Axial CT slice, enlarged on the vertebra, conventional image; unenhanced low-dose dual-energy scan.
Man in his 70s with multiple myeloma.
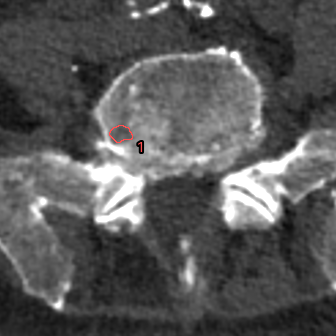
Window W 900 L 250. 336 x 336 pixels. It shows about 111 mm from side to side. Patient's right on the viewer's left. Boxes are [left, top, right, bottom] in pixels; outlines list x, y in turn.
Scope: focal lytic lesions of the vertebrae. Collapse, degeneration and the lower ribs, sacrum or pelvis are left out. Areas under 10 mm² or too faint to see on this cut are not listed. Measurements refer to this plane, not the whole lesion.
The slice lies in the lumbar spine.
Vertebra: [91, 46, 273, 276].
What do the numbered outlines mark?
1. 7 x 5 mm focal osteolytic lesion, at [110, 126, 131, 141].